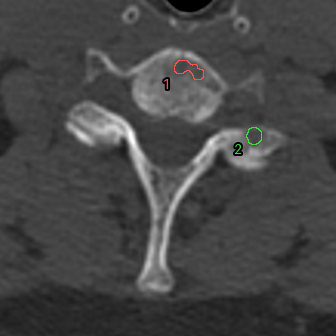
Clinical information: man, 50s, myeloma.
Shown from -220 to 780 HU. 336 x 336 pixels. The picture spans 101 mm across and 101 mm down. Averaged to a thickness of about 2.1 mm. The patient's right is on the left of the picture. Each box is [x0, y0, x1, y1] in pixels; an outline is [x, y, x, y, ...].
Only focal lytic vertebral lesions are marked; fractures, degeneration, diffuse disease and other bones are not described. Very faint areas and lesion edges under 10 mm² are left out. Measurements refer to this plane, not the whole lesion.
Axial CT of the spine, zoomed in, 120 keV virtual monoenergetic image; low-dose, no contrast.
The slice lies in the cervical spine.
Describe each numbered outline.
1. Osteolytic lesion, 9 x 4 mm, at [175, 61, 202, 78].
2. Osteolytic lesion, 5 x 4 mm, at [247, 128, 260, 143].